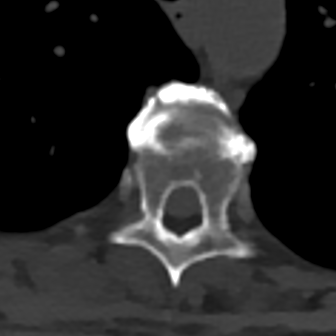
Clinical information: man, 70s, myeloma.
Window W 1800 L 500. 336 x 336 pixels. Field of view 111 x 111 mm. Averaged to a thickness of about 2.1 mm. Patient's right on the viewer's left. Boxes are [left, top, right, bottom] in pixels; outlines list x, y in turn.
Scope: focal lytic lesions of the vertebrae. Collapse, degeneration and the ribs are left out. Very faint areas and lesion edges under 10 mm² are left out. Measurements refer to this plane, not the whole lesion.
Transverse CT image centered on the spine, monoenergetic 40 keV image; low-dose, no contrast.
Thoracic spine.
The vertebra's cross-section is at [111, 110, 250, 281].
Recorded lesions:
No lytic lesion is recorded on this cut.